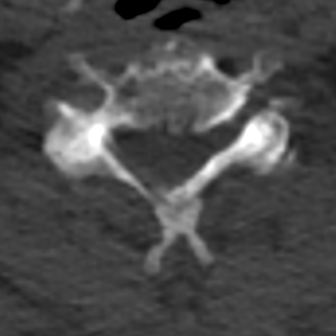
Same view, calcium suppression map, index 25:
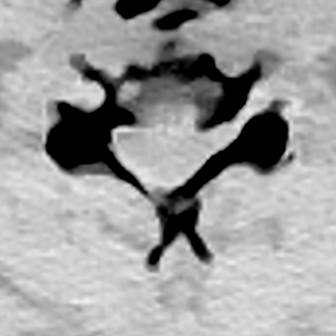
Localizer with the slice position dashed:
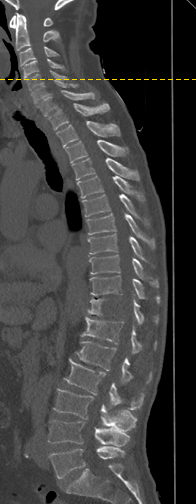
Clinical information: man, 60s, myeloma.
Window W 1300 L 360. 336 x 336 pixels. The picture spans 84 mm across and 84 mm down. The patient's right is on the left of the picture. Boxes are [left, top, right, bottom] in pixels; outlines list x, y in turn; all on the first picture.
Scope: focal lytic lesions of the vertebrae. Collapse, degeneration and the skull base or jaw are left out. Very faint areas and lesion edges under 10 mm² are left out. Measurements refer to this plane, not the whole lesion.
First image: axial CT slice, enlarged on the vertebra, conventional reconstruction; low-dose technique without contrast.
The slice cuts parts of C5 and C6.
Vertebra: [43, 54, 294, 268].
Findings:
7 x 5 mm osteolytic lesion, at [117, 78, 139, 102].